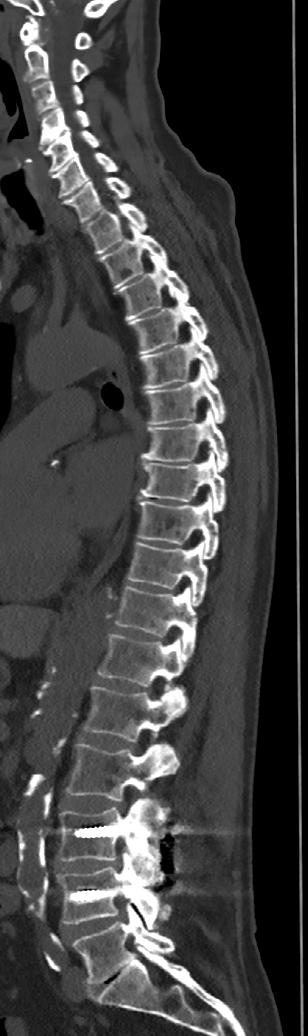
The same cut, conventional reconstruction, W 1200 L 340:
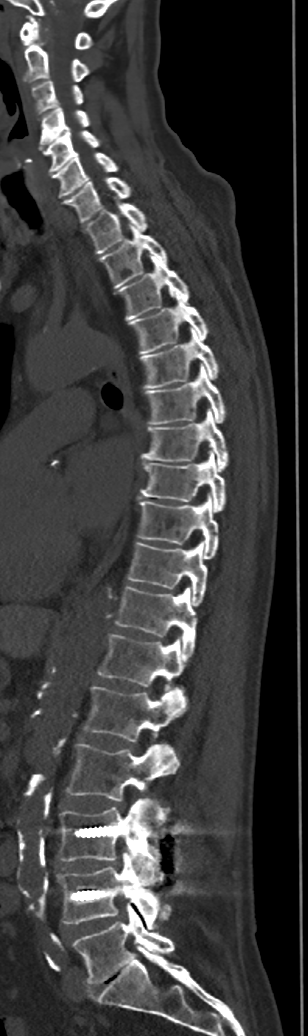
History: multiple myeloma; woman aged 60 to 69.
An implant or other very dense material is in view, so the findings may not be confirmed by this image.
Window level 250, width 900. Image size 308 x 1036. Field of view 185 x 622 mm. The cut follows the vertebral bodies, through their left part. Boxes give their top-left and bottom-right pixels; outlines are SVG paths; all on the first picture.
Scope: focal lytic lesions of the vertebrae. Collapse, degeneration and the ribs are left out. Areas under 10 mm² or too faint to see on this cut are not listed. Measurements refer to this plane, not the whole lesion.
First image: sagittal reconstruction of a spine CT, monoenergetic 80 keV image; unenhanced low-dose dual-energy scan.
The image shows C1 to L5.
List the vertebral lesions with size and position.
| Label | Size on this cut | Position |
|---|---|---|
| focal lytic lesion | 7 by 6 mm | x1=120 y1=268 x2=131 y2=278 |
| focal lytic lesion | 9 by 5 mm | x1=155 y1=362 x2=166 y2=376 |
| focal lytic lesion | 6 by 4 mm | x1=166 y1=400 x2=173 y2=407 |
| focal lytic lesion | 10 by 5 mm | x1=162 y1=439 x2=170 y2=454 |
| focal lytic lesion | 6 by 4 mm | x1=176 y1=446 x2=183 y2=454 |
| focal lytic lesion | 6 by 4 mm | x1=153 y1=527 x2=161 y2=535 |
| focal lytic lesion | 9 by 7 mm | x1=165 y1=515 x2=177 y2=529 |
| focal lytic lesion | 4 by 3 mm | x1=140 y1=655 x2=146 y2=660 |
| focal lytic lesion | 7 by 5 mm | x1=133 y1=711 x2=144 y2=719 |
| focal lytic lesion | 9 by 6 mm | x1=103 y1=780 x2=115 y2=791 |
| focal lytic lesion | 5 by 3 mm | x1=112 y1=766 x2=118 y2=772 |